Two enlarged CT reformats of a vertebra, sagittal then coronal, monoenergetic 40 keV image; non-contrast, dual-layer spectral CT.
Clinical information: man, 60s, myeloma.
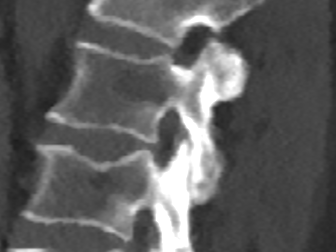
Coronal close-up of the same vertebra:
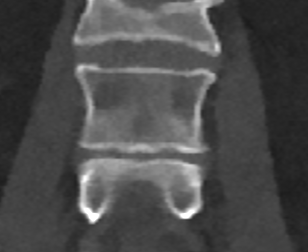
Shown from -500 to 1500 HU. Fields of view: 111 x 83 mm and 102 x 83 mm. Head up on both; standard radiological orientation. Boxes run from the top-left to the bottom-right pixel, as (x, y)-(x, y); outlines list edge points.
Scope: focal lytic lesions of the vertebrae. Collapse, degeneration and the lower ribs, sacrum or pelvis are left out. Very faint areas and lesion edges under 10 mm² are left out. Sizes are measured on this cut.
The pictures show the lumbar spine.
The pictures are centered on L2. Neighbors in view: L1 and L3.
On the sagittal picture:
- 19 by 12 mm focal osteolytic lesion, at (109, 70)-(167, 107).
- 11 by 9 mm focal osteolytic lesion, outline (99, 174) (107, 174) (113, 181) (120, 183) (117, 187) (107, 191) (104, 204) (93, 203) (102, 191) (95, 189) (89, 183) (90, 178).
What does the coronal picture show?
- 11 by 8 mm focal osteolytic lesion, at (95, 86)-(123, 114).
- 8 by 6 mm focal osteolytic lesion, at (173, 91)-(193, 109).
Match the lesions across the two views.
Sagittal (109, 70)-(167, 107) matches coronal (95, 86)-(123, 114); AP 19 mm, transverse 9 mm, craniocaudal 12 mm.